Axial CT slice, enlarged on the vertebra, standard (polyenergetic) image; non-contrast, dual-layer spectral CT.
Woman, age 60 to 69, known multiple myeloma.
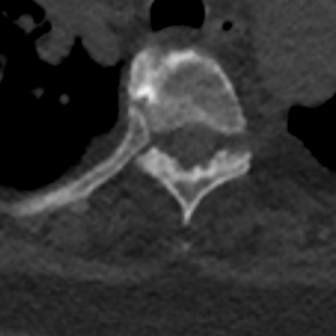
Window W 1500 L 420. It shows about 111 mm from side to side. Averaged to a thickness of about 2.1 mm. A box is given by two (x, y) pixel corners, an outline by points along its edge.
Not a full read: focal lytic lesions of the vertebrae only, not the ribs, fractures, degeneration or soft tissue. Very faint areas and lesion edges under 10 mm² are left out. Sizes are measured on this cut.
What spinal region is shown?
Region: thoracic spine.
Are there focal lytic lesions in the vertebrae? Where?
No lytic lesion was outlined on this cut.